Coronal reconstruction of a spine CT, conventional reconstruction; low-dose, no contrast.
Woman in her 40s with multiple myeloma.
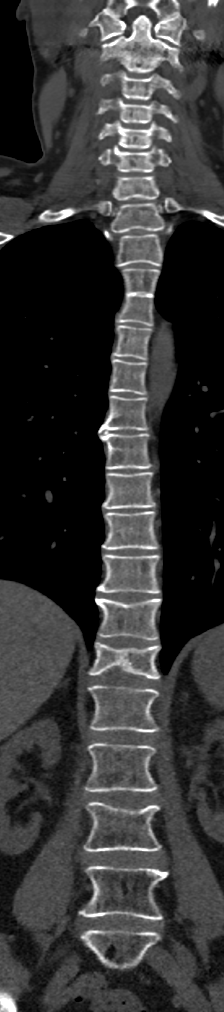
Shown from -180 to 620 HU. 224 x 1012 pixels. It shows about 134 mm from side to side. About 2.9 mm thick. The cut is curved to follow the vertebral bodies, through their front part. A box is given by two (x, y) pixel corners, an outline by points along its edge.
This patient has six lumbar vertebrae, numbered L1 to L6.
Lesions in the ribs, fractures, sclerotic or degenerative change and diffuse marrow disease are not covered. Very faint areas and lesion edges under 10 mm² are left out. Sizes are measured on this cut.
Vertebrae in view: C1 to L6.
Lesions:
[{"label": "focal osteolytic lesion", "size": "14 mm", "location": "(125, 42)-(146, 56)"},
{"label": "focal osteolytic lesion", "size": "4 mm", "location": "(162, 50)-(167, 56)"},
{"label": "focal osteolytic lesion", "size": "4 mm", "location": "(128, 82)-(133, 87)"},
{"label": "focal osteolytic lesion", "size": "11 mm", "location": "(121, 243)-(127, 261)"},
{"label": "focal osteolytic lesion", "size": "8 mm", "location": "(143, 277)-(150, 290)"},
{"label": "focal osteolytic lesion", "size": "9 mm", "location": "(113, 417)-(127, 423)"},
{"label": "focal osteolytic lesion", "size": "9 mm", "location": "(112, 452)-(124, 463)"},
{"label": "focal osteolytic lesion", "size": "8 mm", "location": "(141, 560)-(147, 573)"},
{"label": "focal osteolytic lesion", "size": "7 mm", "location": "(116, 618)-(123, 629)"},
{"label": "focal osteolytic lesion", "size": "8 mm", "location": "(121, 881)-(127, 893)"},
{"label": "focal osteolytic lesion", "size": "10 mm", "location": "(133, 879)-(138, 894)"},
{"label": "focal osteolytic lesion", "size": "9 mm", "location": "(105, 945)-(115, 959)"}]